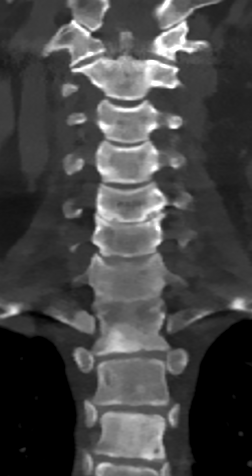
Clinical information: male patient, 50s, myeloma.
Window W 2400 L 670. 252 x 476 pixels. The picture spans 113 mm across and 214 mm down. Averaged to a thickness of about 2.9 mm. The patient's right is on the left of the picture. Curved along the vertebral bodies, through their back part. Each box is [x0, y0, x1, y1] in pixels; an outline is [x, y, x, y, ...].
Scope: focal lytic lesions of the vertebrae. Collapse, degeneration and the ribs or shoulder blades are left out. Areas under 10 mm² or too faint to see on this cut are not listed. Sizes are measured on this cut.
Coronal reconstruction of a spine CT, monoenergetic 40 keV image; non-contrast, dual-layer spectral CT.
The image shows C1 to T4.
Recorded lesions:
Lytic lesion, 1.0 x 0.7 cm, at [104, 305, 119, 325]. 1.0 x 0.7 cm lytic lesion, at [135, 305, 157, 320]. Lytic lesion, 0.6 x 0.3 cm, at [104, 372, 110, 384].
Total: three lytic lesions.